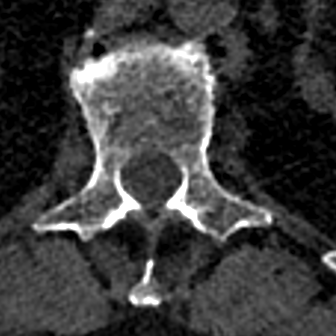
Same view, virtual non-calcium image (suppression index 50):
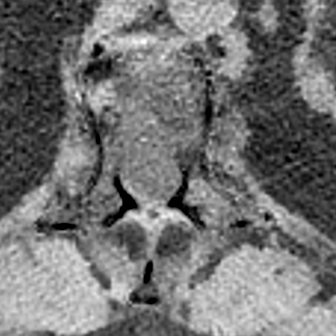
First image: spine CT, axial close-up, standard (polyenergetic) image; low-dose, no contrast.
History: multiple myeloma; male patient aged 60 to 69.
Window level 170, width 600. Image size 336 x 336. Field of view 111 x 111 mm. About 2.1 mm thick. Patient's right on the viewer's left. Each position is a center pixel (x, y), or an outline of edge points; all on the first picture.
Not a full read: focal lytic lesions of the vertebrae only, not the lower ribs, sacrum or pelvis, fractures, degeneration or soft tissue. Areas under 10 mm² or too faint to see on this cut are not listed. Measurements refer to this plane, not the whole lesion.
Thoracic and lumbar spine.
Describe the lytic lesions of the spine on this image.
[{"label": "lytic lesion", "size": "34 mm", "location": "seen as 2 separate areas, of which the first was measured, outline (183, 81) (190, 89) (190, 95) (184, 99) (187, 109) (196, 113) (199, 122) (199, 139) (195, 143) (175, 146) (168, 154) (159, 142) (160, 151) (148, 155) (139, 145) (130, 146) (127, 142) (121, 146) (111, 138) (108, 122) (100, 116) (104, 113) (112, 122) (116, 119) (120, 107) (115, 100) (127, 99) (147, 86) (157, 94) (171, 91) (176, 100) and center (100, 100)"}]